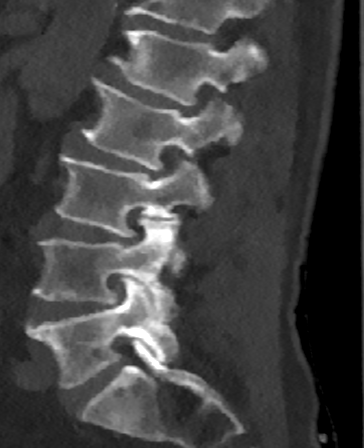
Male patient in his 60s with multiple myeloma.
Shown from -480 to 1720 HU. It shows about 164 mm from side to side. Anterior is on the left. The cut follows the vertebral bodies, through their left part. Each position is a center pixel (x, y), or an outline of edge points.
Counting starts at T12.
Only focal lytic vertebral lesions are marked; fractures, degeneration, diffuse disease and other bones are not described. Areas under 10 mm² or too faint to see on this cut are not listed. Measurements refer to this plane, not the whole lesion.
Sagittal reconstruction of a spine CT, 40 keV virtual monoenergetic image; unenhanced low-dose dual-energy scan.
Levels shown: T12 to L5.
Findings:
| Finding | Size | Location |
|---|---|---|
| focal lytic lesion | 6 x 3 mm | center (154, 6) |
| focal lytic lesion | 16 x 11 mm | center (140, 129) |
| focal lytic lesion | 4 x 3 mm | center (95, 353) |